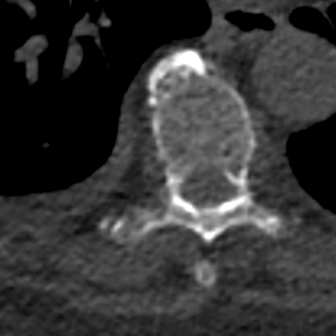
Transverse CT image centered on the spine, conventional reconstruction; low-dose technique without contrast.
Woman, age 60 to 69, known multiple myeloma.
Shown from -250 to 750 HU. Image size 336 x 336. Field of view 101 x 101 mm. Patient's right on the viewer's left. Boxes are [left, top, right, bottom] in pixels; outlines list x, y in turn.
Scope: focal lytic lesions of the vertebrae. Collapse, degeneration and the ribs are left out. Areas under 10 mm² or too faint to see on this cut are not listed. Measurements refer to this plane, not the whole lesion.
Thoracic spine.
The slice cuts parts of T6 and T7.
T7 lies at [114, 49, 279, 240].
Spine lesions on this image:
11 mm focal lytic lesion, outline [167, 121, 177, 121, 181, 125, 181, 132, 176, 138, 184, 144, 184, 154, 174, 155, 164, 143, 161, 127]. Focal lytic lesion, 7 mm, at [180, 88, 204, 99].
In all, two focal lytic lesions on this image. Largest: 11 mm.